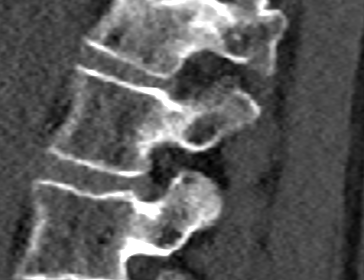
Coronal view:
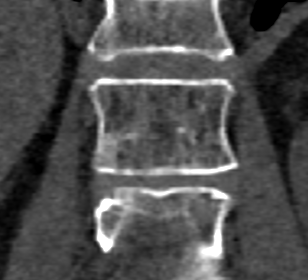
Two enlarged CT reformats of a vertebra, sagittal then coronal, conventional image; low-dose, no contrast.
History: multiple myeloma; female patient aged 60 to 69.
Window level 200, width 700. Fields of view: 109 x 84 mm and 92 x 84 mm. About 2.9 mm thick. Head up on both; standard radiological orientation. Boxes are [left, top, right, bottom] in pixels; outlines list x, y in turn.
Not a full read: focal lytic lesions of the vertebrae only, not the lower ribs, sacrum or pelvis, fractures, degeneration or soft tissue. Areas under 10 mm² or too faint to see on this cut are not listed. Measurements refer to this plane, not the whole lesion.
The pictures show the thoracic and lumbar spine.
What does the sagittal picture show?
- 7 x 4 mm focal osteolytic lesion, at [231, 35, 249, 51].
- 7 x 4 mm focal osteolytic lesion, at [107, 147, 125, 165].
- 10 x 7 mm focal osteolytic lesion, at [114, 110, 136, 141].
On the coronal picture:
- 10 x 5 mm focal osteolytic lesion, outline [114, 99, 120, 100, 125, 110, 118, 116, 121, 125, 118, 130, 114, 129, 113, 118, 107, 114].
- 12 x 6 mm focal osteolytic lesion, outline [216, 107, 220, 108, 217, 130, 207, 132, 204, 138, 199, 140, 196, 138, 196, 128, 211, 127, 207, 112, 210, 108].
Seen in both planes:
The lesion at [114, 110, 136, 141] (sagittal) is the one at [196, 107, 220, 140] (coronal): 7 mm front to back, 7 mm side to side, 10 mm tall.